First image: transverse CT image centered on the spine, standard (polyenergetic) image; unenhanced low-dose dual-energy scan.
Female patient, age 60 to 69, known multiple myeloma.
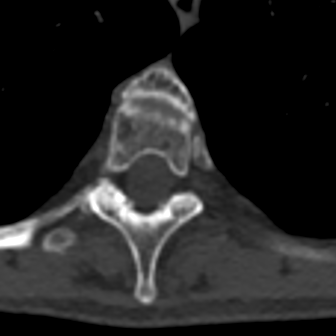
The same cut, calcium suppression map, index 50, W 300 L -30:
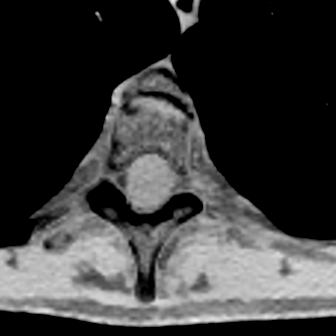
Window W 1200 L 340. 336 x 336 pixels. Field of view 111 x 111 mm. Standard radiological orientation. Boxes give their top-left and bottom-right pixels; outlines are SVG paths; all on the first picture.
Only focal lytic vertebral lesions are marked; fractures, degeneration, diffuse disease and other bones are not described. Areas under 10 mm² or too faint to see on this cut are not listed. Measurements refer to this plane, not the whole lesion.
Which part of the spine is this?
Thoracic spine.
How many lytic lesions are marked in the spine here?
Two osteolytic lesions.
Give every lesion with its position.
- Osteolytic lesion, 0.7 x 0.3 cm, at x1=150 y1=74 x2=169 y2=85.
- Osteolytic lesion, 0.7 x 0.5 cm, at x1=117 y1=119 x2=132 y2=138.